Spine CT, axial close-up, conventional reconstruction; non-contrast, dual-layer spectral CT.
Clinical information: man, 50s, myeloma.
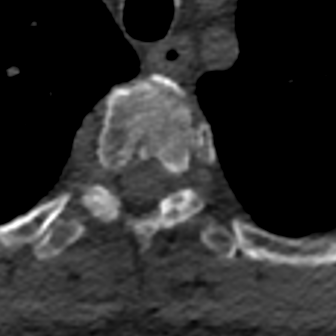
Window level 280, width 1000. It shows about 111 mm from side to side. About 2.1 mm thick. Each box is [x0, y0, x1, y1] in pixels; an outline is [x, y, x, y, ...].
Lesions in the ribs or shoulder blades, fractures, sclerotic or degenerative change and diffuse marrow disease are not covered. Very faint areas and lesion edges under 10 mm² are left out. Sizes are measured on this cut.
The slice lies in the thoracic spine.
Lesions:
| Label | Size on this cut | Position |
|---|---|---|
| focal lytic lesion | 20 x 6 mm | [108, 107, 125, 165] |